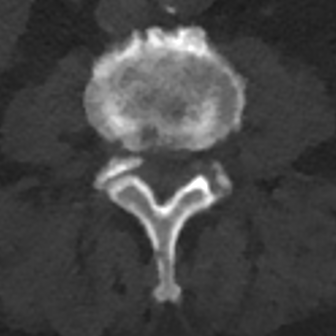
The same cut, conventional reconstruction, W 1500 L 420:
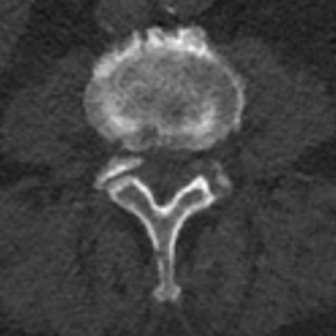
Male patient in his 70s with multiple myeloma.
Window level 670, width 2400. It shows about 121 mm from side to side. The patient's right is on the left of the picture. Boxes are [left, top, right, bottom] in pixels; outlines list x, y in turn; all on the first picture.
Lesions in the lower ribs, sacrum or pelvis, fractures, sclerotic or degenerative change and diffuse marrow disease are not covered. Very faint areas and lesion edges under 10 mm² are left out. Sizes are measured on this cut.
First image: spine CT, axial close-up, virtual monoenergetic reconstruction at 40 keV; low-dose, no contrast.
The slice lies in the lumbar spine.
The slice cuts parts of L3 and L4.
Findings:
No lytic lesion was outlined on this cut.